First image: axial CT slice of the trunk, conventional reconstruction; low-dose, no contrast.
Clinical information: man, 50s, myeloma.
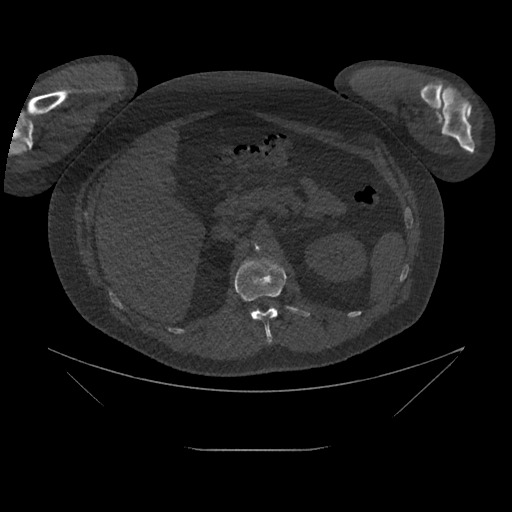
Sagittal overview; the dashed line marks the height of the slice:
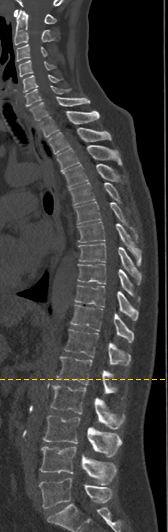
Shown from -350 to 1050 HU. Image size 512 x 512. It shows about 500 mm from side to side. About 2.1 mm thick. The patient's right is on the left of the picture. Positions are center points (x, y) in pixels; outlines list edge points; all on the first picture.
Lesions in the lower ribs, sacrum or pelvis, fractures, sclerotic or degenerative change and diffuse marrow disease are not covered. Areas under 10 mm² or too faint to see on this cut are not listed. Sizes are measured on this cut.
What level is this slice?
The slice passes through L1.
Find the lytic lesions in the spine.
No lytic lesion is recorded on this cut.